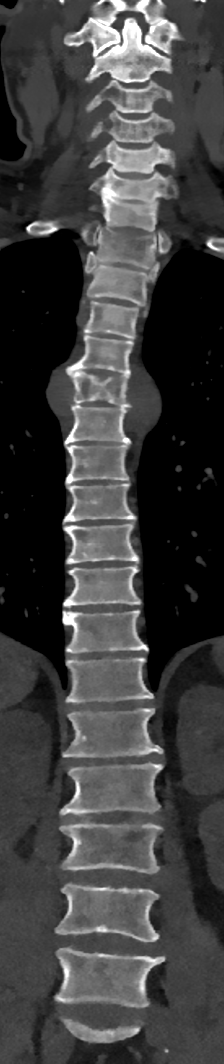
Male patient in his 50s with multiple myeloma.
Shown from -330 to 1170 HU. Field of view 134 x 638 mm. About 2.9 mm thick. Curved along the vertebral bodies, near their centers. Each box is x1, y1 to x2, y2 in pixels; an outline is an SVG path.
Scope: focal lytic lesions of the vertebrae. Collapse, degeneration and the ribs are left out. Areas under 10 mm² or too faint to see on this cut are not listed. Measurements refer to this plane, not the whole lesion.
Coronal reconstruction of a spine CT, 40 keV virtual monoenergetic image; unenhanced low-dose dual-energy scan.
Levels shown: C1 to L5.
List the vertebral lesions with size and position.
| Label | Size on this cut | Position |
|---|---|---|
| focal lytic lesion | 1.2 x 0.7 cm | x1=102 y1=87 x2=120 y2=100 |
| focal lytic lesion | 0.8 x 0.6 cm | x1=132 y1=240 x2=144 y2=249 |
| focal lytic lesion | 0.7 x 0.5 cm | x1=132 y1=289 x2=141 y2=298 |
| focal lytic lesion | 0.8 x 0.3 cm | x1=95 y1=307 x2=100 y2=318 |
| focal lytic lesion | 0.8 x 0.6 cm | x1=74 y1=530 x2=86 y2=540 |
| focal lytic lesion | 1.3 x 0.9 cm | x1=124 y1=830 x2=144 y2=845 |